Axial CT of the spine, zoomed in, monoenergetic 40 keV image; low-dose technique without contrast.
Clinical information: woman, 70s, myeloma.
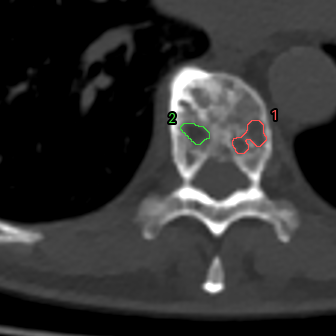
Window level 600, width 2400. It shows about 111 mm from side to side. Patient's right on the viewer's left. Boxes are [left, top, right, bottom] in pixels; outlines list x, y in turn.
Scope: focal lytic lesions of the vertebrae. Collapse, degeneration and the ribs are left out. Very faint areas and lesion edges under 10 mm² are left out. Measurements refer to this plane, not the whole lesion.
Thoracic spine.
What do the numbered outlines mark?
1. Focal osteolytic lesion, 12 mm, outline [252, 121, 258, 121, 262, 125, 265, 139, 257, 145, 250, 138, 246, 138, 244, 141, 247, 148, 243, 152, 238, 152, 233, 141, 247, 132, 248, 125].
2. 10 mm focal osteolytic lesion, at [181, 124, 208, 143].